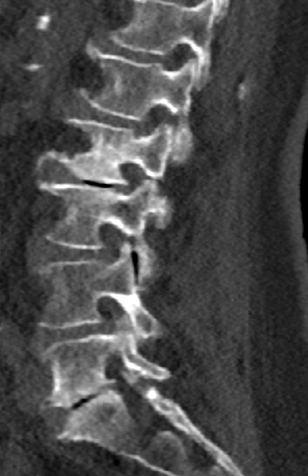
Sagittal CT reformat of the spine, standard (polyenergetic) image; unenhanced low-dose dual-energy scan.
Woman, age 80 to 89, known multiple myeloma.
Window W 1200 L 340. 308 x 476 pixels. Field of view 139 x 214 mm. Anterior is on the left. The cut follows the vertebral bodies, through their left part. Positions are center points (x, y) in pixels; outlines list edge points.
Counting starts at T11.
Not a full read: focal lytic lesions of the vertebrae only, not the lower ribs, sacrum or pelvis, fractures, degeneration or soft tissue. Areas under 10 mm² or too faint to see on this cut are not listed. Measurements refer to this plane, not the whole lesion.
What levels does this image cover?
Vertebrae in view: T11 to L5.
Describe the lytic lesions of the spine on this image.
No focal lytic lesion is marked on this image.